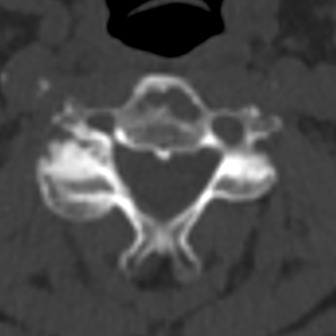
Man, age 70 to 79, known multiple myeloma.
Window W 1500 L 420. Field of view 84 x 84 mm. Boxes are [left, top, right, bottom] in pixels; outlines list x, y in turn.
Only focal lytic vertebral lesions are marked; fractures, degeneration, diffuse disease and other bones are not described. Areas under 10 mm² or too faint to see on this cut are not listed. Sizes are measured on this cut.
Axial CT slice, enlarged on the vertebra, conventional reconstruction; unenhanced low-dose dual-energy scan.
The slice lies in the cervical spine.
The slice cuts parts of C4 and C5.
Vertebra: [36, 74, 281, 279].
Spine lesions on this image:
Osteolytic lesion, 14 x 7 mm, outline [171, 89, 178, 89, 196, 106, 199, 114, 194, 119, 177, 118, 167, 104, 146, 102, 148, 93, 166, 93]; mean about 50 HU.
Summary: one osteolytic lesion.